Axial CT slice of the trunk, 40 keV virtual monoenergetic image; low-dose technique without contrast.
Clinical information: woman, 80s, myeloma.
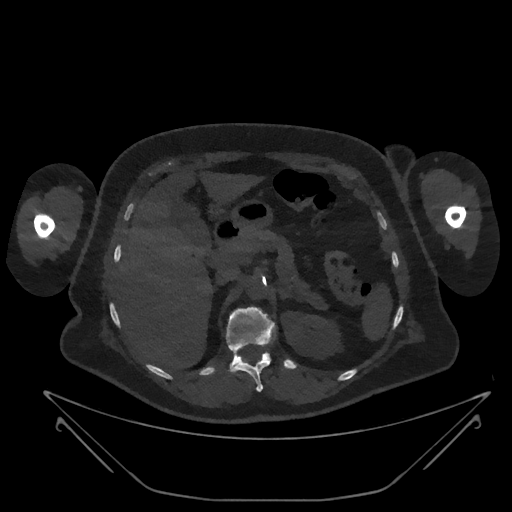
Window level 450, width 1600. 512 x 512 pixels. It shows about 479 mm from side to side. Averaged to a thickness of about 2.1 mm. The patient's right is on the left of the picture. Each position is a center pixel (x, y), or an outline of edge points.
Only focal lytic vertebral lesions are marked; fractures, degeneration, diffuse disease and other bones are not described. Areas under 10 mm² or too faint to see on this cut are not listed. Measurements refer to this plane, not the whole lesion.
Thoracic and lumbar spine.
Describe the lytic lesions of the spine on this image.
No lytic lesion was outlined on this cut.